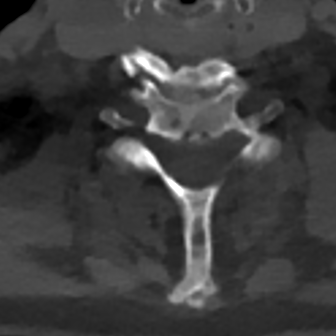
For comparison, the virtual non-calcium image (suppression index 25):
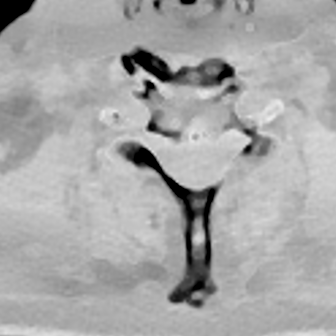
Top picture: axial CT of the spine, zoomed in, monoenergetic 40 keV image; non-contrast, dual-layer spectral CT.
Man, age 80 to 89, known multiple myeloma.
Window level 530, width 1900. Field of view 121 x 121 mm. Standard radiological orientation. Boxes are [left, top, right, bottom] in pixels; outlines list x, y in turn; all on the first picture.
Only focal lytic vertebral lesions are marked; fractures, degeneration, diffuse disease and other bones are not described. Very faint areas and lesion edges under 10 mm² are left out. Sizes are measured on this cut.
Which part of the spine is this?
Region: cervical spine.
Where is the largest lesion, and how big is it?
No focal lytic lesion is marked on this image.